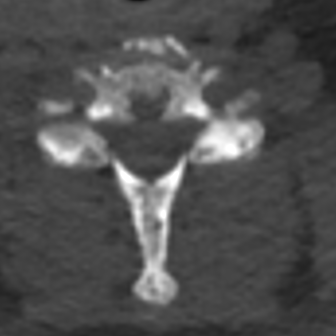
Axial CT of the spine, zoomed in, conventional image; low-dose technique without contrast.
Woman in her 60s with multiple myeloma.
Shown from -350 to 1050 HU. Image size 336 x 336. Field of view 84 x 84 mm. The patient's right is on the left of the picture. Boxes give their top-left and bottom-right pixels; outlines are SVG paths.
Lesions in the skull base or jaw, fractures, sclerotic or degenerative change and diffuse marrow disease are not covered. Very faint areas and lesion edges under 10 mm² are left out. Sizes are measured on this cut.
Region: cervical spine.
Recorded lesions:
[{"label": "focal lytic lesion", "size": "11 x 8 mm", "location": "x1=131 y1=89 x2=169 y2=123"}]